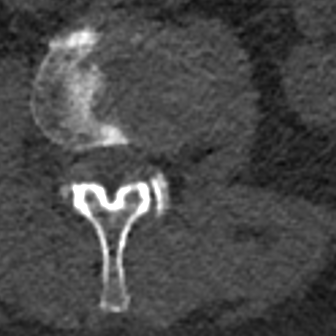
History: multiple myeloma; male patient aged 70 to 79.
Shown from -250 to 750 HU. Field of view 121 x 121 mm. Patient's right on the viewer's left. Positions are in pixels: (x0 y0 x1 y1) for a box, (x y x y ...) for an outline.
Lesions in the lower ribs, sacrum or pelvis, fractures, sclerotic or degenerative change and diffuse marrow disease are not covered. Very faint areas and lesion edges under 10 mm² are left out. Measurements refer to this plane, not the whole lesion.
Axial CT slice, enlarged on the vertebra, conventional image; low-dose, no contrast.
Lumbar spine.
Levels in the slice: L2 and L3.
Vertebra: (30 28 151 311).
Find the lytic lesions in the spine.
Focal osteolytic lesion, 1.6 x 1.0 cm, outline (58 85 63 89 64 102 60 108 55 109 61 118 59 128 52 129 46 125 44 118 46 106 36 102 36 96 47 98 52 88).
Summary: one focal osteolytic lesion.